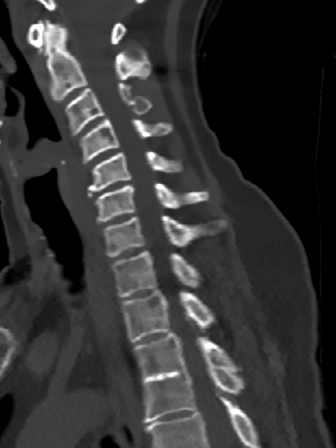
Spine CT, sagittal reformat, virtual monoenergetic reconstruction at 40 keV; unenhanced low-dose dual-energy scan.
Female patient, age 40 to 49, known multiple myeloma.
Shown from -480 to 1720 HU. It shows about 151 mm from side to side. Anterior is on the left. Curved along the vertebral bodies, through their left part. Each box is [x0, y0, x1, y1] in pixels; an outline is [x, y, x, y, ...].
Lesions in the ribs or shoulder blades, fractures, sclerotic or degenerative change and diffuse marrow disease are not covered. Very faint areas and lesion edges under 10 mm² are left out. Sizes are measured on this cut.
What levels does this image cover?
Levels shown: C1 to T5.
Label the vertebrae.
C1: [27, 20, 126, 48]
C2: [44, 22, 150, 100]
C3: [66, 83, 152, 134]
C4: [81, 118, 171, 160]
C5: [88, 151, 180, 191]
C6: [96, 183, 208, 222]
C7: [103, 217, 195, 256]
T1: [112, 251, 197, 296]
T2: [122, 291, 213, 341]
T3: [134, 334, 234, 378]
T4: [144, 362, 243, 420]
T5: [147, 400, 258, 447]
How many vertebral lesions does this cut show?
Three osteolytic lesions.
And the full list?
- 7 mm osteolytic lesion, at [101, 128, 113, 140].
- 6 mm osteolytic lesion, at [148, 297, 158, 307].
- 6 mm osteolytic lesion, at [148, 356, 155, 368].